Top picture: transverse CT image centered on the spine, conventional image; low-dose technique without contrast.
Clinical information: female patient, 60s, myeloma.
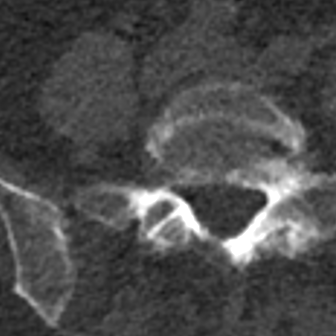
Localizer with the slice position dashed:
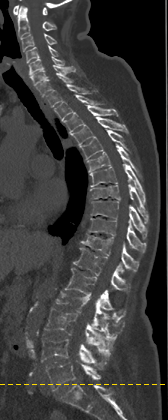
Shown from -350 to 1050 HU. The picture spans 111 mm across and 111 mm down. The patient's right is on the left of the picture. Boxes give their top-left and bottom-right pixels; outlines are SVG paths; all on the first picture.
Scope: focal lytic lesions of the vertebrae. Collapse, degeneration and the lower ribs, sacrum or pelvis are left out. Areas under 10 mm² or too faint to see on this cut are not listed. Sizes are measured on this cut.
Level: L5.
The vertebra's cross-section is at x1=147 y1=82 x2=303 y2=255.
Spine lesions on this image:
No lytic lesion was outlined on this cut.